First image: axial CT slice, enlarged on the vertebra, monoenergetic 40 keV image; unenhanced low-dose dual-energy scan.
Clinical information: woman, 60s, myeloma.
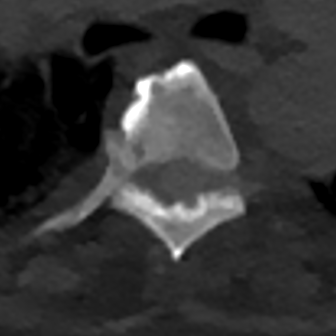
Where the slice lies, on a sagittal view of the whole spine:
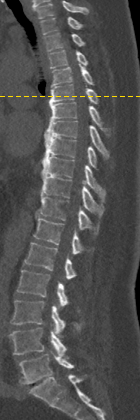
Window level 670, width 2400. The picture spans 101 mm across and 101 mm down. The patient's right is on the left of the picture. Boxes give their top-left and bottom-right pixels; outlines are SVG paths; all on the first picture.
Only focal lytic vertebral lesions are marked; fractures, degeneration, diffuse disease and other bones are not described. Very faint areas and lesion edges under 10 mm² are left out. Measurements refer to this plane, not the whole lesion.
The slice passes through T5.
The vertebra's cross-section is at x1=113 y1=62 x2=245 y2=259.
Spine lesions on this image:
[{"label": "osteolytic lesion", "size": "5 x 3 mm", "location": "x1=132 y1=144 x2=144 y2=161"}]